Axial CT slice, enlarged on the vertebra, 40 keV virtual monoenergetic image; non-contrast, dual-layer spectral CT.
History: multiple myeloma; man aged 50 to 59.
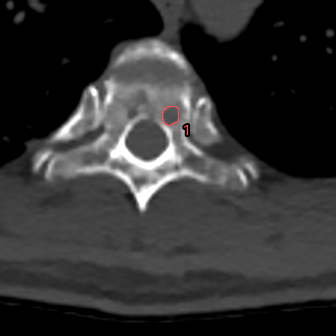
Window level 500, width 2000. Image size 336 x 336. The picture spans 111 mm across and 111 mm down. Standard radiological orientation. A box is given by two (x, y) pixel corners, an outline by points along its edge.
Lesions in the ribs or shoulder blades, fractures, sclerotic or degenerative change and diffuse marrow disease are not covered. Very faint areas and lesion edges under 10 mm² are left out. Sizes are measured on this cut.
The slice lies in the thoracic spine.
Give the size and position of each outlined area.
1. Focal osteolytic lesion, 6 by 5 mm, at (163, 107)-(177, 124).